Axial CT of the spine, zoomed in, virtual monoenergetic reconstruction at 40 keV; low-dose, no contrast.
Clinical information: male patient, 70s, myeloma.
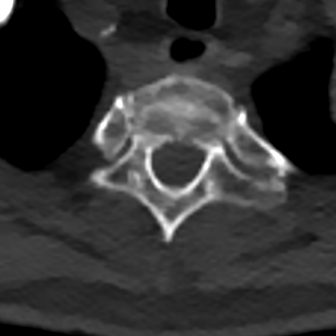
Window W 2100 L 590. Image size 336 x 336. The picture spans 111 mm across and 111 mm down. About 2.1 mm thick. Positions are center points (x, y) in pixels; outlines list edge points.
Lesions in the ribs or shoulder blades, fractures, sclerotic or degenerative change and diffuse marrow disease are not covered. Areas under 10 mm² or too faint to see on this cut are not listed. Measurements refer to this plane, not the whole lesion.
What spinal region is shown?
Region: thoracic spine.
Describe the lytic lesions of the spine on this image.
- Focal lytic lesion, 9 by 5 mm, at center (216, 107).